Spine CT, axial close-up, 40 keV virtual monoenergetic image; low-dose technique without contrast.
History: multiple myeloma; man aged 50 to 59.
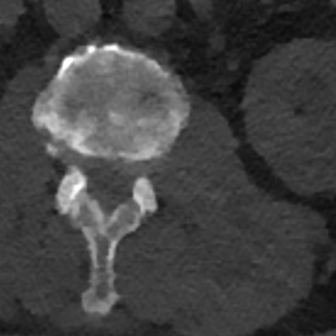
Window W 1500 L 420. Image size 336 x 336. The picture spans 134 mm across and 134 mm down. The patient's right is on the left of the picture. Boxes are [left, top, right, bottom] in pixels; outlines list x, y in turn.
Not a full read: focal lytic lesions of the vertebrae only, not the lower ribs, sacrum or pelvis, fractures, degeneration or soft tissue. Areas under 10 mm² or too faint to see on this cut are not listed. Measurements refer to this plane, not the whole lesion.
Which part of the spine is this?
Region: lumbar spine.
The slice cuts parts of L2 and L3.
L3 lies at [33, 46, 188, 213].
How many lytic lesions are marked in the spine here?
Two focal lytic lesions.
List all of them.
- Focal lytic lesion, 7 mm, at [97, 282, 105, 298].
- Focal lytic lesion, 8 mm, at [141, 89, 157, 102].